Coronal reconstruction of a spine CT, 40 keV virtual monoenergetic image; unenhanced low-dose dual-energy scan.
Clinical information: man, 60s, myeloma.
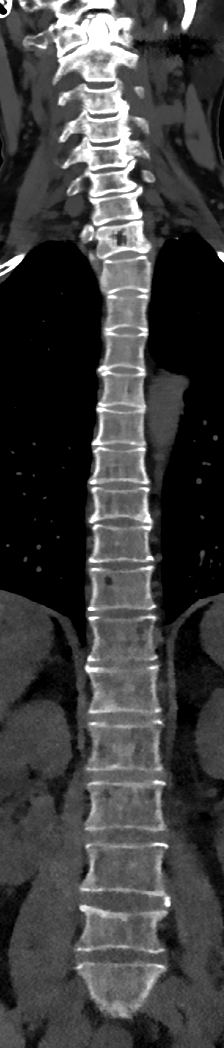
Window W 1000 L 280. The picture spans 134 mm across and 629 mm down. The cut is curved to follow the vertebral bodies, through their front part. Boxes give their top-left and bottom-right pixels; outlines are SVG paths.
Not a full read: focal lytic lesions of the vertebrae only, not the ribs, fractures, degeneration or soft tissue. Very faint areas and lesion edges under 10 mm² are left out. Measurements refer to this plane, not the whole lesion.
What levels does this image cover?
Vertebrae in view: C1 to L5.
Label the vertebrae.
C1: x1=23 y1=14 x2=130 y2=56; C2: x1=54 y1=19 x2=137 y2=81; C3: x1=59 y1=79 x2=143 y2=112; C4: x1=59 y1=106 x2=148 y2=142; C5: x1=61 y1=135 x2=149 y2=169; C6: x1=67 y1=161 x2=154 y2=195; C7: x1=91 y1=188 x2=141 y2=224; T1: x1=95 y1=221 x2=150 y2=257; T2: x1=100 y1=256 x2=150 y2=292; T3: x1=105 y1=295 x2=148 y2=330; T4: x1=100 y1=332 x2=146 y2=370; T5: x1=98 y1=372 x2=144 y2=408; T6: x1=94 y1=409 x2=144 y2=444; T7: x1=90 y1=447 x2=148 y2=482; T8: x1=90 y1=488 x2=151 y2=521; T9: x1=89 y1=525 x2=152 y2=561; T10: x1=88 y1=567 x2=155 y2=609; T11: x1=87 y1=616 x2=157 y2=660; T12: x1=86 y1=666 x2=159 y2=713; L1: x1=86 y1=720 x2=163 y2=770; L2: x1=86 y1=781 x2=165 y2=830; L3: x1=81 y1=843 x2=166 y2=895; L4: x1=76 y1=905 x2=165 y2=952; L5: x1=78 y1=963 x2=165 y2=1016
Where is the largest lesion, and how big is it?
Focal osteolytic lesion, 14 x 6 mm, seen as 2 separate areas, of which the first was measured, x1=131 y1=728 x2=151 y2=740 and x1=134 y1=740 x2=141 y2=754.
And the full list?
- Focal osteolytic lesion, 9 x 5 mm, seen as 2 separate areas, of which the first was measured, x1=99 y1=54 x2=110 y2=65 and x1=87 y1=53 x2=98 y2=62.
- Focal osteolytic lesion, 8 x 6 mm, at x1=105 y1=178 x2=116 y2=188.
- Focal osteolytic lesion, 10 x 7 mm, at x1=111 y1=231 x2=126 y2=244.
- Focal osteolytic lesion, 6 x 5 mm, at x1=105 y1=577 x2=112 y2=584.
- Focal osteolytic lesion, 12 x 7 mm, seen as 2 separate areas, of which the first was measured, x1=136 y1=619 x2=150 y2=635 and x1=138 y1=639 x2=145 y2=647.
- Focal osteolytic lesion, 7 x 5 mm, at x1=98 y1=745 x2=105 y2=756.
- Focal osteolytic lesion, 14 x 6 mm, seen as 2 separate areas, of which the first was measured, x1=131 y1=728 x2=151 y2=740 and x1=134 y1=740 x2=141 y2=754.
- Focal osteolytic lesion, 6 x 4 mm, at x1=103 y1=790 x2=110 y2=796.
- Focal osteolytic lesion, 8 x 6 mm, at x1=144 y1=788 x2=154 y2=798.